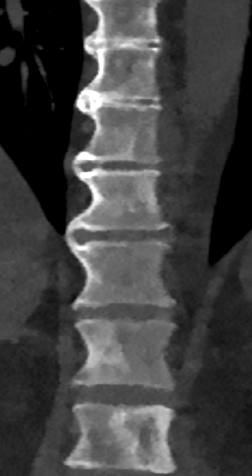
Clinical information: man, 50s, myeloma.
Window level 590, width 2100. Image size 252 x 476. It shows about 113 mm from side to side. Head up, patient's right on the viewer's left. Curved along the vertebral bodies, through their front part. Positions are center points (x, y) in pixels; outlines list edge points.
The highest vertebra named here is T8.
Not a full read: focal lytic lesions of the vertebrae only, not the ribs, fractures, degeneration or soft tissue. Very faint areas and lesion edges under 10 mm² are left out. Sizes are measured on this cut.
Coronal CT reformat of the spine, 40 keV virtual monoenergetic image; non-contrast, dual-layer spectral CT.
The image shows T8 to L2.
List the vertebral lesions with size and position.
Focal osteolytic lesion, 10 by 5 mm, at center (130, 65).
Focal osteolytic lesion, 12 by 8 mm, at center (97, 441).
Focal osteolytic lesion, 12 by 4 mm, at center (144, 438).